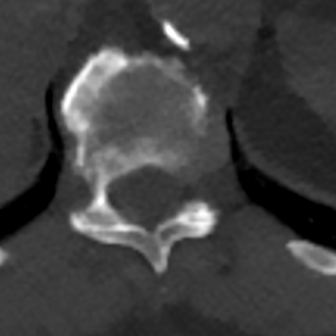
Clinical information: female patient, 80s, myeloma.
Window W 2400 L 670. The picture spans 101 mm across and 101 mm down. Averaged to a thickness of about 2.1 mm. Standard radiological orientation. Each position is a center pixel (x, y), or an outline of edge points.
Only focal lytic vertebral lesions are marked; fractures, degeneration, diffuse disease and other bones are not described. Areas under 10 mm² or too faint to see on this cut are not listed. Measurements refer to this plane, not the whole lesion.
Transverse CT image centered on the spine, 40 keV virtual monoenergetic image; low-dose, no contrast.
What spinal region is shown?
Region: thoracic spine.
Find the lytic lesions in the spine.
No lytic lesion was outlined on this cut.